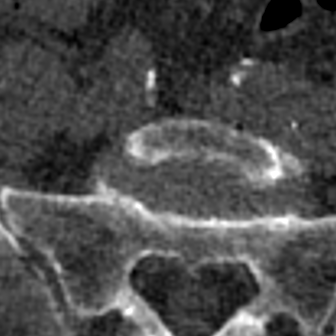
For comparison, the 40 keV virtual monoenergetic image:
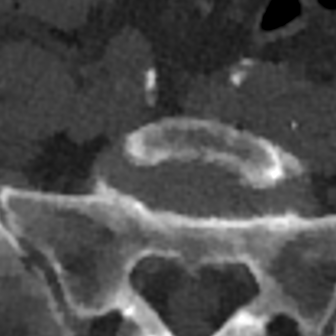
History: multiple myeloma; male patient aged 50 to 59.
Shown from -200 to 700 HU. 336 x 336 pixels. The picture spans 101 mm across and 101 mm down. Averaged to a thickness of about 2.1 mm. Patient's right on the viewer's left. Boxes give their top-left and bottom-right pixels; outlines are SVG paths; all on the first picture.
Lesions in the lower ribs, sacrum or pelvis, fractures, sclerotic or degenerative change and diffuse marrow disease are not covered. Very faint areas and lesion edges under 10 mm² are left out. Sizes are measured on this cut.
Top picture: axial CT of the spine, zoomed in, conventional reconstruction; unenhanced low-dose dual-energy scan.
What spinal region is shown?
Lumbar spine.
The slice passes through L5.
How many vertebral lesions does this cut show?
No focal lytic lesion is marked on this image.